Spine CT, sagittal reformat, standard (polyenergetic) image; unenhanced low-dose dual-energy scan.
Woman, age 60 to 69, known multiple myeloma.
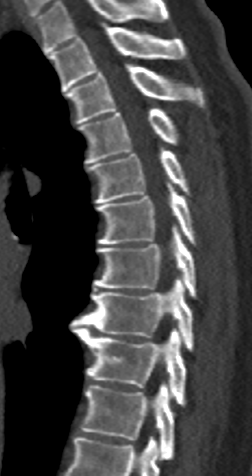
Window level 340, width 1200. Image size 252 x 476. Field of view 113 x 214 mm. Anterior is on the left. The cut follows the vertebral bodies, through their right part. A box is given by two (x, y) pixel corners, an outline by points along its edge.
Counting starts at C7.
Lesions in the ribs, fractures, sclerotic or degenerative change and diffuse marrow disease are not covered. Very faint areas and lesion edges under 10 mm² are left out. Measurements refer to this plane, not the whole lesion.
Vertebrae in view: C7 to T11.
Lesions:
No lytic lesion was outlined on this cut.